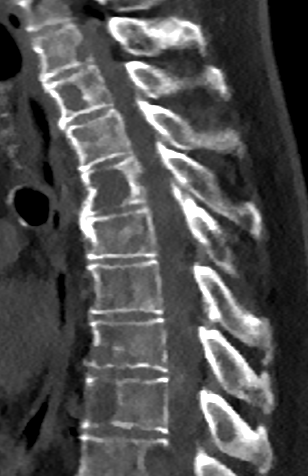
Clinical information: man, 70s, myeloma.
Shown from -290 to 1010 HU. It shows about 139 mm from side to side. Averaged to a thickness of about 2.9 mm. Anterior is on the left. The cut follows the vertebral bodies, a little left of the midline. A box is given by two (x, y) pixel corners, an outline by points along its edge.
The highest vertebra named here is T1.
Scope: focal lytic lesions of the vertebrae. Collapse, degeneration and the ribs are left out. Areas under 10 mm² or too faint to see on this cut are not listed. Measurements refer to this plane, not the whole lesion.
Spine CT, sagittal reformat, 40 keV virtual monoenergetic image; low-dose, no contrast.
Vertebrae in view: T1 to T10.
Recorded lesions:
Focal osteolytic lesion, partly visible, at (31, 0)-(40, 10). 8 x 5 mm focal osteolytic lesion, at (75, 45)-(87, 61). 14 x 9 mm focal osteolytic lesion, outline (64, 84) (73, 84) (80, 90) (82, 99) (86, 103) (84, 108) (73, 111) (64, 104) (64, 100) (59, 93). 7 x 5 mm focal osteolytic lesion, at (83, 74)-(96, 87). Focal osteolytic lesion, 12 x 7 mm, seen as 2 separate areas, of which the first was measured, (73, 127)-(97, 144) and (86, 146)-(104, 162). 19 x 16 mm focal osteolytic lesion, outline (99, 170) (119, 171) (128, 184) (128, 197) (121, 202) (97, 207) (94, 203) (98, 195) (98, 189) (92, 184) (92, 175). Focal osteolytic lesion, 5 x 3 mm, at (243, 215)-(250, 224). 4 x 3 mm focal osteolytic lesion, at (131, 238)-(140, 245). 6 x 3 mm focal osteolytic lesion, at (101, 272)-(108, 285). 10 x 5 mm focal osteolytic lesion, at (123, 280)-(133, 301). Focal osteolytic lesion, 16 x 8 mm, outline (104, 325) (108, 325) (115, 330) (117, 338) (111, 344) (112, 352) (110, 357) (102, 357) (99, 359) (97, 350) (99, 347) (107, 346) (107, 343) (102, 336) (105, 330). Focal osteolytic lesion, 19 x 12 mm, outline (97, 383) (111, 383) (115, 386) (115, 413) (111, 416) (108, 424) (92, 421) (90, 407) (96, 402). Focal osteolytic lesion, 5 x 2 mm, at (88, 443)-(93, 453). Partly visible focal osteolytic lesion, outline (152, 447) (162, 447) (165, 450) (165, 475) (148, 475) (144, 465) (144, 457) (147, 450).
In all, 14 focal osteolytic lesions on this image.